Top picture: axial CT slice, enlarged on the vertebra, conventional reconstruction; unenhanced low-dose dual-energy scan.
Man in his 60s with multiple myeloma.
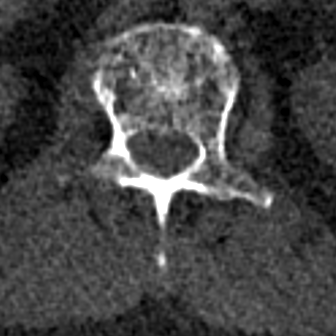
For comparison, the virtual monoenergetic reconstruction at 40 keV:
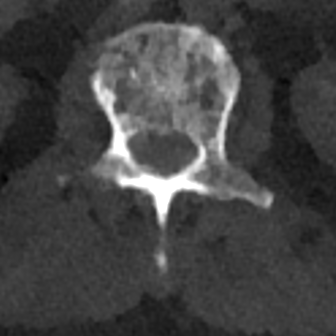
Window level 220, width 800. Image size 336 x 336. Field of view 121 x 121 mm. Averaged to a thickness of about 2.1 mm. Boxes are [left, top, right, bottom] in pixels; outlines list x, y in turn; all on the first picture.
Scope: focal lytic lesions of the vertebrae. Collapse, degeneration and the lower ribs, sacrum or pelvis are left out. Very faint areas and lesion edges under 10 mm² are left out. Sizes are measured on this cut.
Region: lumbar spine.
Level: L1.
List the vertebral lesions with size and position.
| Label | Size on this cut | Position |
|---|---|---|
| osteolytic lesion | 1.3 x 0.6 cm | [114, 78, 131, 112] |
| osteolytic lesion | 0.6 x 0.3 cm | seen as 2 separate areas, of which the first was measured, [140, 35, 147, 51] and [124, 51, 134, 66] |
| osteolytic lesion | 1.2 x 0.6 cm | seen as 2 separate areas, of which the first was measured, [200, 78, 218, 110] and [189, 55, 196, 79] |